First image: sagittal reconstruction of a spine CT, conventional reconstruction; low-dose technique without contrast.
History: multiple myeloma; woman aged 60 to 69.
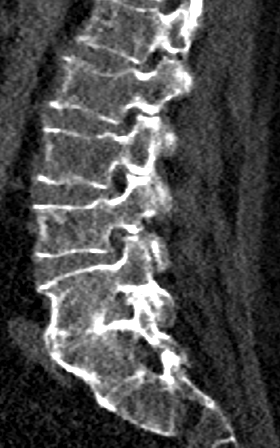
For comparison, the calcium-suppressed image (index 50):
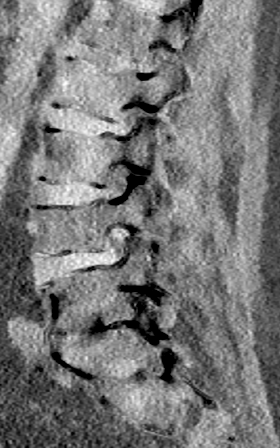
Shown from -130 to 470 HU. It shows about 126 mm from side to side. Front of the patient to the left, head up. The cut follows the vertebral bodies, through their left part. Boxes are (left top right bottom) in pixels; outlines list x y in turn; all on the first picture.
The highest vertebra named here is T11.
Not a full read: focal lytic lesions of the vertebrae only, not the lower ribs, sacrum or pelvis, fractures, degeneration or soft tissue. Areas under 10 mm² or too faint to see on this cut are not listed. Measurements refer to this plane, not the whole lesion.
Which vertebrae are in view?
Levels shown: T11 to L5.
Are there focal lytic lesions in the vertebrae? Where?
- 16 x 7 mm osteolytic lesion, outline (99 151 106 152 110 156 110 159 107 163 101 164 99 166 100 170 91 177 84 178 81 172 92 162 91 158).
- 16 x 11 mm osteolytic lesion, outline (67 213 80 217 72 227 74 235 71 236 65 230 61 229 58 234 52 236 48 232 46 221 51 220 57 222 59 225 63 225 67 220).